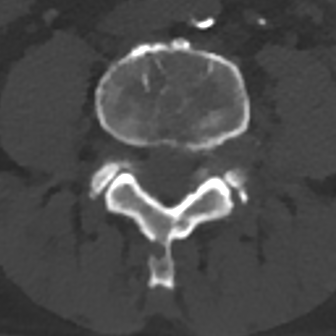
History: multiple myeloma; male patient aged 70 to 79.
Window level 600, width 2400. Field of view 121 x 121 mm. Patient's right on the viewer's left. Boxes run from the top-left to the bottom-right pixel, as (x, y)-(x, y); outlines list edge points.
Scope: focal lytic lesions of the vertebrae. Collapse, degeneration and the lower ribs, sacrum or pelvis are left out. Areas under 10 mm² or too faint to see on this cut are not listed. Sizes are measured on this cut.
Transverse CT image centered on the spine, virtual monoenergetic reconstruction at 40 keV; unenhanced low-dose dual-energy scan.
The slice lies in the lumbar spine.
Recorded lesions:
- 6 x 4 mm focal lytic lesion, at (153, 243)-(165, 257).